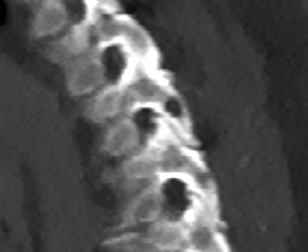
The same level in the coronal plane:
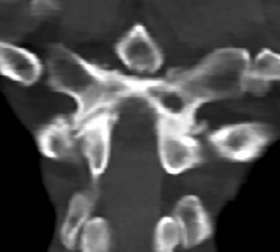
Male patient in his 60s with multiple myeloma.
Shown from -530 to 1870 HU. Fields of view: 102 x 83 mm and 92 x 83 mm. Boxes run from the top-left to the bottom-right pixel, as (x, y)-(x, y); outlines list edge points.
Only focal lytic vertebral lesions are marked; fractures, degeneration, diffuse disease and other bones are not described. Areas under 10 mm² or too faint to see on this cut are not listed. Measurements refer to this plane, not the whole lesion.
Spine CT, one level in sagittal and coronal reformats, monoenergetic 40 keV image; unenhanced low-dose dual-energy scan.
Region: thoracic spine.
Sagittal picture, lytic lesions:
Osteolytic lesion, 0.6 x 0.4 cm, at (166, 100)-(180, 115).
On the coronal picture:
0.6 x 0.5 cm osteolytic lesion, at (163, 95)-(180, 110).
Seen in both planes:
Sagittal (166, 100)-(180, 115) matches coronal (163, 95)-(180, 110); AP 5 mm, transverse 6 mm, craniocaudal 5 mm.